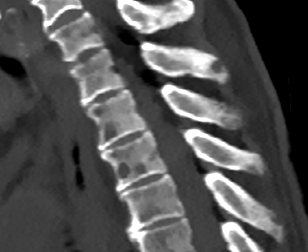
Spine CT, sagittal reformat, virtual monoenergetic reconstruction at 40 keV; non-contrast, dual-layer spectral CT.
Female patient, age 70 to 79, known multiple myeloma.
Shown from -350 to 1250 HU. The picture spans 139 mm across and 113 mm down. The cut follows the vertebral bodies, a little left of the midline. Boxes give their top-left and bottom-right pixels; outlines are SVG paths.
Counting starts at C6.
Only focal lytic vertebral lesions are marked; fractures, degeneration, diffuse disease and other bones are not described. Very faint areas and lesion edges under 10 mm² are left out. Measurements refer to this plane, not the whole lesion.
Levels shown: C6 to T5.
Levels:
C6: x1=32 y1=0 x2=81 y2=30
C7: x1=49 y1=0 x2=193 y2=61
T1: x1=71 y1=43 x2=226 y2=104
T2: x1=86 y1=84 x2=226 y2=149
T3: x1=101 y1=130 x2=262 y2=190
T4: x1=121 y1=173 x2=280 y2=237
T5: x1=129 y1=219 x2=258 y2=251
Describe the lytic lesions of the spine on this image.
Lytic lesion, 8 x 5 mm, at x1=105 y1=122 x2=115 y2=139.
Lytic lesion, 7 x 5 mm, seen as 2 separate areas, of which the first was measured, x1=118 y1=162 x2=128 y2=177 and x1=136 y1=164 x2=143 y2=173.
Lytic lesion, 10 x 6 mm, at x1=140 y1=206 x2=159 y2=221.
Lytic lesion, 6 x 3 mm, at x1=156 y1=234 x2=165 y2=245.